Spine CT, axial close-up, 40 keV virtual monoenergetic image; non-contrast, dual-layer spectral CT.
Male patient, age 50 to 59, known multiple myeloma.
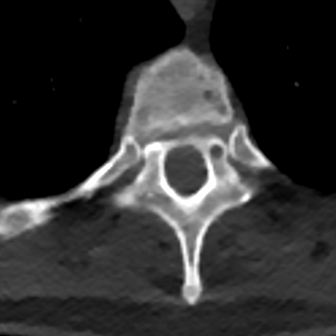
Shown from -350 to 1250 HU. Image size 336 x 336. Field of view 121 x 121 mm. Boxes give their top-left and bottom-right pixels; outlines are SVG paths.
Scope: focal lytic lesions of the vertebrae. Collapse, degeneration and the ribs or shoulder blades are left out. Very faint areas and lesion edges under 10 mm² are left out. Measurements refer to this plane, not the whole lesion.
The slice lies in the thoracic spine.
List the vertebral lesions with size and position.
5 x 3 mm osteolytic lesion, at x1=205 y1=91 x2=217 y2=100.
5 x 4 mm osteolytic lesion, at x1=210 y1=145 x2=220 y2=157.